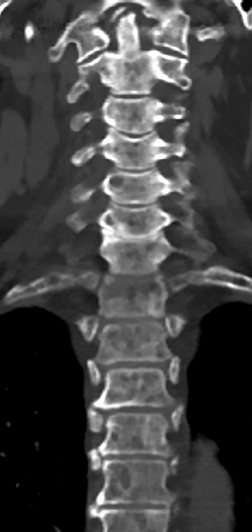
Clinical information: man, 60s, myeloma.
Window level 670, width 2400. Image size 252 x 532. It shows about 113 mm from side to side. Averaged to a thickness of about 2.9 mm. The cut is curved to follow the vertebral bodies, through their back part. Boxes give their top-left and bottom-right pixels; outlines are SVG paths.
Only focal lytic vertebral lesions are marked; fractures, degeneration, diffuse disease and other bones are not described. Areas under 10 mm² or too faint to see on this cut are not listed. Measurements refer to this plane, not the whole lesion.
Coronal reconstruction of a spine CT, monoenergetic 40 keV image; low-dose technique without contrast.
The image shows C1 to T6.
Vertebrae:
C1: x1=48 y1=11 x2=223 y2=61
C2: x1=68 y1=12 x2=191 y2=101
C3: x1=70 y1=96 x2=186 y2=132
C4: x1=72 y1=123 x2=188 y2=168
C5: x1=71 y1=163 x2=191 y2=203
C6: x1=67 y1=196 x2=196 y2=238
C7: x1=62 y1=225 x2=214 y2=274
T1: x1=98 y1=275 x2=167 y2=316
T2: x1=96 y1=321 x2=170 y2=364
T3: x1=94 y1=368 x2=173 y2=409
T4: x1=98 y1=414 x2=170 y2=455
T5: x1=96 y1=459 x2=171 y2=504
T6: x1=98 y1=509 x2=169 y2=531
Recorded lesions:
Osteolytic lesion, 6 x 5 mm, at x1=109 y1=177 x2=122 y2=187.
Osteolytic lesion, 6 x 3 mm, at x1=145 y1=282 x2=156 y2=289.
Osteolytic lesion, 6 x 3 mm, at x1=125 y1=389 x2=135 y2=398.
Osteolytic lesion, 4 x 3 mm, at x1=144 y1=373 x2=151 y2=381.
Osteolytic lesion, 4 x 3 mm, at x1=111 y1=432 x2=118 y2=440.
Osteolytic lesion, 8 x 6 mm, at x1=127 y1=436 x2=143 y2=449.